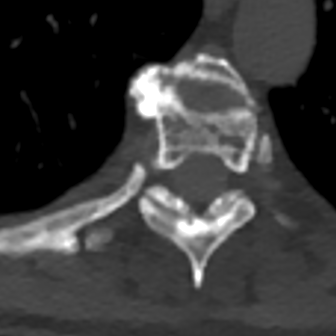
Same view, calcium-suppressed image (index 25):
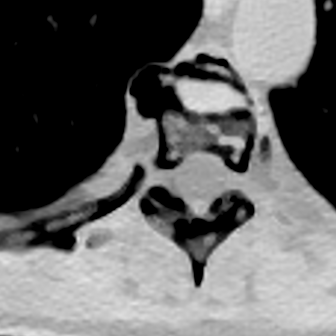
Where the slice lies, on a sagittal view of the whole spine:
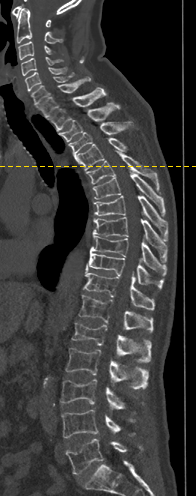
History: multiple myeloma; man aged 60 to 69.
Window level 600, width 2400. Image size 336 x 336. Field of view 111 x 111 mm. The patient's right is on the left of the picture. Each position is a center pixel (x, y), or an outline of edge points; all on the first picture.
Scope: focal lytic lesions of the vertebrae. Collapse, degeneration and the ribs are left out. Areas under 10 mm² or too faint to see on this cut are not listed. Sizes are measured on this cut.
First image: axial CT slice, enlarged on the vertebra, 40 keV virtual monoenergetic image; non-contrast, dual-layer spectral CT.
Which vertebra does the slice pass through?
Levels in the slice: T4, T5 and T6.
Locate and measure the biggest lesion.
- 13 x 5 mm osteolytic lesion, outline (211, 125) (214, 125) (218, 132) (225, 136) (241, 137) (244, 140) (244, 146) (239, 150) (231, 144) (221, 143) (219, 133) (210, 131).